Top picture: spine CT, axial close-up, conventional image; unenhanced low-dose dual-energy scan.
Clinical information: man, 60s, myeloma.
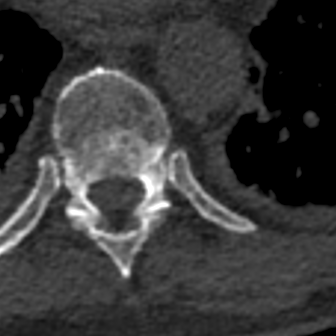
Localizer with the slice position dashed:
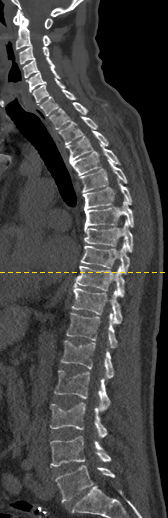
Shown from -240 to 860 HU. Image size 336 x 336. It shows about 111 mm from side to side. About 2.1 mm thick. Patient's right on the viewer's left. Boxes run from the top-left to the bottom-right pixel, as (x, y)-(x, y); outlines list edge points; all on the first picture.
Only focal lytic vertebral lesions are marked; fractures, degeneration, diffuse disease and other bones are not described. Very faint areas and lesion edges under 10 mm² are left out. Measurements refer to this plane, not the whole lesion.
The slice cuts parts of T9 and T10.
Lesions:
15 mm focal lytic lesion, at (62, 112)-(97, 151); about 110 HU inside. Focal lytic lesion, 8 mm, at (131, 92)-(147, 111).
Summary: two focal lytic lesions. Largest: 15 mm.